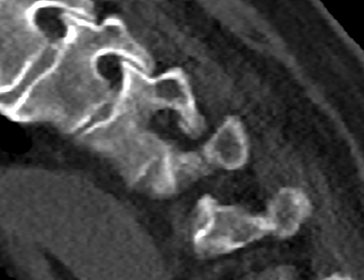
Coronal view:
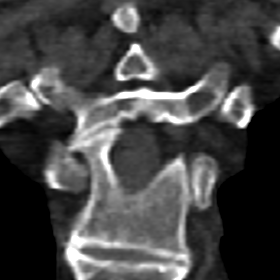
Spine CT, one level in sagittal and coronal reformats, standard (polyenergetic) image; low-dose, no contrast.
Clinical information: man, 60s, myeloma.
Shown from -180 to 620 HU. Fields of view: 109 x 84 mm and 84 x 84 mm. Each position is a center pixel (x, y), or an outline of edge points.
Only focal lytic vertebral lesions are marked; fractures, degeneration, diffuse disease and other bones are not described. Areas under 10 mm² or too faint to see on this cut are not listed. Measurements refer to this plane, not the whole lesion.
Region: thoracic spine.
The pictures are centered on T4. Also in view: T2, T3, T5 and T6.
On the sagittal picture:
- 0.7 x 0.5 cm lytic lesion, at center (167, 87).
- 0.6 x 0.5 cm lytic lesion, at center (221, 148).
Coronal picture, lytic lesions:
- 0.7 x 0.5 cm lytic lesion, at center (199, 100).
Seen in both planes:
The lesion at center (167, 87) (sagittal) is the one at center (199, 100) (coronal).